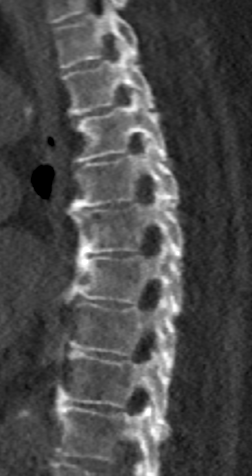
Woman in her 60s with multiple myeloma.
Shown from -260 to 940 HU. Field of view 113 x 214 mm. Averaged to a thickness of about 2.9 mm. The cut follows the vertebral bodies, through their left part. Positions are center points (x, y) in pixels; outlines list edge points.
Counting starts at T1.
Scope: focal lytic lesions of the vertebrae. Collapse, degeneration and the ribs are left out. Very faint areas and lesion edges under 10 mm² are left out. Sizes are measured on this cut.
Spine CT, sagittal reformat, conventional image; unenhanced low-dose dual-energy scan.
Levels shown: T1 to T11.
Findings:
[{"label": "focal osteolytic lesion", "size": "partly visible", "location": "center (59, 3)"},
{"label": "focal osteolytic lesion", "size": "9 by 7 mm", "location": "center (123, 273)"},
{"label": "focal osteolytic lesion", "size": "7 by 4 mm", "location": "center (101, 326)"},
{"label": "focal osteolytic lesion", "size": "partly visible", "location": "center (110, 470)"}]